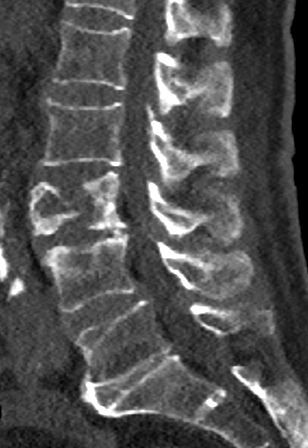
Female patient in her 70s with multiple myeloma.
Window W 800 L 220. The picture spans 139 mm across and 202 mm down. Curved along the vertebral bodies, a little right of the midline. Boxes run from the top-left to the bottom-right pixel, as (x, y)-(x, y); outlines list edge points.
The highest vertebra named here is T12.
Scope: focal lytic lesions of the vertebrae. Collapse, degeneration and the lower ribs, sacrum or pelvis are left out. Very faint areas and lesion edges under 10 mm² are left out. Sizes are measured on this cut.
Sagittal CT reformat of the spine, conventional reconstruction; low-dose technique without contrast.
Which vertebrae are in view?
Levels shown: T12 to L5.
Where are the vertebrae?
T12: (66, 0)-(230, 45)
L1: (53, 21)-(232, 115)
L2: (41, 101)-(237, 185)
L3: (29, 172)-(243, 242)
L4: (43, 235)-(252, 310)
L5: (75, 301)-(272, 388)
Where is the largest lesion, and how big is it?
Osteolytic lesion, 26 x 15 mm, outline (58, 185) (78, 185) (81, 187) (85, 191) (76, 195) (78, 200) (91, 194) (90, 203) (94, 208) (91, 213) (92, 218) (78, 218) (80, 214) (73, 207) (67, 212) (41, 213) (36, 207) (43, 200) (49, 201) (47, 194) (52, 194) (57, 199) (57, 204) (63, 205) (67, 209) (75, 203) (60, 193); about 40 HU inside.
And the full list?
Osteolytic lesion, 12 x 7 mm, at (103, 56)-(117, 81); about 50 HU inside.
Osteolytic lesion, 15 x 12 mm, at (84, 126)-(110, 157); about 40 HU inside.
Osteolytic lesion, 26 x 15 mm, outline (58, 185) (78, 185) (81, 187) (85, 191) (76, 195) (78, 200) (91, 194) (90, 203) (94, 208) (91, 213) (92, 218) (78, 218) (80, 214) (73, 207) (67, 212) (41, 213) (36, 207) (43, 200) (49, 201) (47, 194) (52, 194) (57, 199) (57, 204) (63, 205) (67, 209) (75, 203) (60, 193); about 40 HU inside.